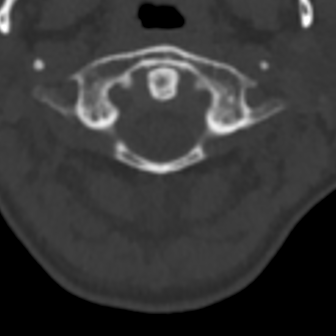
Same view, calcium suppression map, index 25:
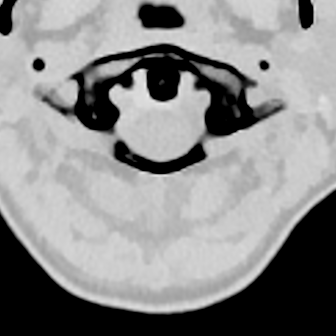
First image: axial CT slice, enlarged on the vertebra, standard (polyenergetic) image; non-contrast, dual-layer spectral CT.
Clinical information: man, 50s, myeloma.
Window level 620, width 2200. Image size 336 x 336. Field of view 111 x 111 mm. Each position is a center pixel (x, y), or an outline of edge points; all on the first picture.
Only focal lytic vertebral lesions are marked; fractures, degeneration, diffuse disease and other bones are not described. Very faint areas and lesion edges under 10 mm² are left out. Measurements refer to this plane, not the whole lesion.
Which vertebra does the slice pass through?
Levels in the slice: C1 and C2.
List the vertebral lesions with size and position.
No lytic lesion was outlined on this cut.